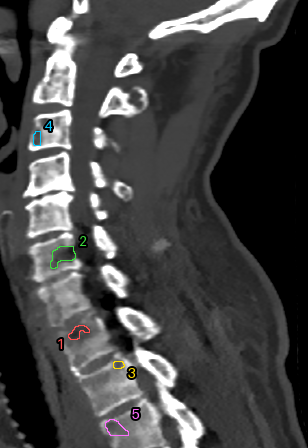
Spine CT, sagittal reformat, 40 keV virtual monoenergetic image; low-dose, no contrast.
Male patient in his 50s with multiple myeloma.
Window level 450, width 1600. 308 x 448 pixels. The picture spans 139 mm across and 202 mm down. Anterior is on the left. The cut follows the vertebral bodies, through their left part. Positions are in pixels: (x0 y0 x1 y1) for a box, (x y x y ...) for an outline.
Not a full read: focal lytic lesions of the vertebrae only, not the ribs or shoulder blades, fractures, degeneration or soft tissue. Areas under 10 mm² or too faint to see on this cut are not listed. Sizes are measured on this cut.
Vertebrae in view: C1 to T4.
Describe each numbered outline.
1. Osteolytic lesion, 0.9 x 0.5 cm, at (69 326 88 338).
2. 1.3 x 0.7 cm osteolytic lesion, at (51 247 74 267).
3. 0.4 x 0.2 cm osteolytic lesion, at (114 362 123 367).
4. 0.6 x 0.2 cm osteolytic lesion, at (34 132 39 144).
5. Osteolytic lesion, 1.1 x 0.6 cm, at (106 420 127 434).